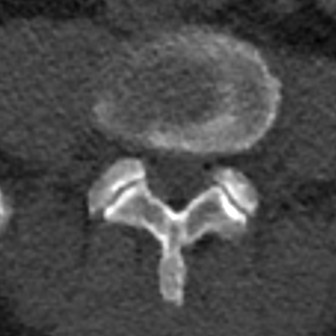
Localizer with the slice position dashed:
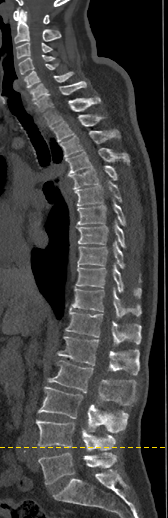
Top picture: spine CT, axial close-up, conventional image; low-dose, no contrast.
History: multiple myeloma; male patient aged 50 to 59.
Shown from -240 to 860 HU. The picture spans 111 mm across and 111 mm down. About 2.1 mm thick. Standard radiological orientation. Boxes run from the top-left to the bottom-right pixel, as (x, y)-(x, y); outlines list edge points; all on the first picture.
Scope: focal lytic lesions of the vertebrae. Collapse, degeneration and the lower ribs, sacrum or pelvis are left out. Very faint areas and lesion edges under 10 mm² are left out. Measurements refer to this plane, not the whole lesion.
The slice cuts parts of L4 and L5.
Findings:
No lytic lesion was outlined on this cut.